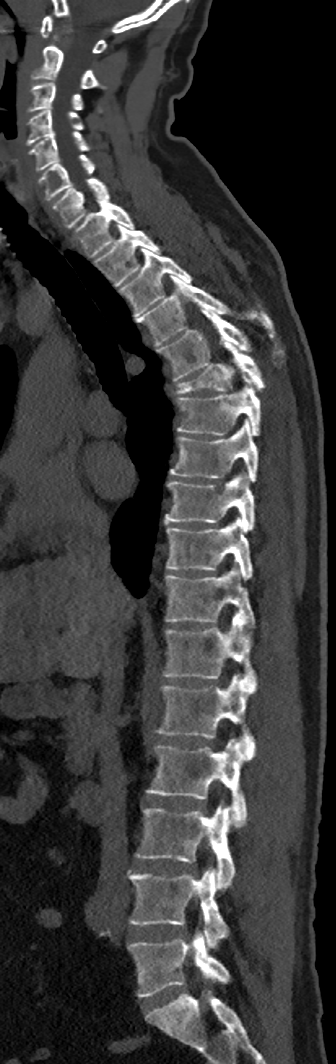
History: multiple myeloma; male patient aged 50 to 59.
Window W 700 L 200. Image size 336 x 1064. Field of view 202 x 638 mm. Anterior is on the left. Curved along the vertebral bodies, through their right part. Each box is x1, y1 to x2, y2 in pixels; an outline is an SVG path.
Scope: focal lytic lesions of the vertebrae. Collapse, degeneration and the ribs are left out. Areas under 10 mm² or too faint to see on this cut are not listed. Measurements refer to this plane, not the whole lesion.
Spine CT, sagittal reformat, 80 keV virtual monoenergetic image; low-dose, no contrast.
The image shows C1 to L5.
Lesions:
5 by 3 mm focal osteolytic lesion, at x1=41 y1=87 x2=45 y2=94. 12 by 10 mm focal osteolytic lesion, at x1=46 y1=172 x2=62 y2=191. 8 by 5 mm focal osteolytic lesion, at x1=143 y1=288 x2=154 y2=299. Focal osteolytic lesion, 8 by 6 mm, at x1=185 y1=351 x2=196 y2=362. Focal osteolytic lesion, 7 by 3 mm, at x1=184 y1=407 x2=188 y2=417. 13 by 10 mm focal osteolytic lesion, at x1=202 y1=447 x2=218 y2=467. Focal osteolytic lesion, 7 by 5 mm, at x1=215 y1=484 x2=223 y2=494. 10 by 7 mm focal osteolytic lesion, seen as 2 separate areas, of which the first was measured, x1=212 y1=588 x2=227 y2=600 and x1=200 y1=594 x2=210 y2=603. Focal osteolytic lesion, 5 by 3 mm, at x1=184 y1=640 x2=188 y2=648. Focal osteolytic lesion, 10 by 6 mm, at x1=203 y1=637 x2=212 y2=652. Focal osteolytic lesion, 11 by 8 mm, at x1=185 y1=766 x2=200 y2=780. 17 by 14 mm focal osteolytic lesion, at x1=160 y1=818 x2=186 y2=841. Focal osteolytic lesion, 5 by 4 mm, at x1=170 y1=883 x2=176 y2=890.
Summary: 13 focal osteolytic lesions. The largest measures 17 by 14 mm.